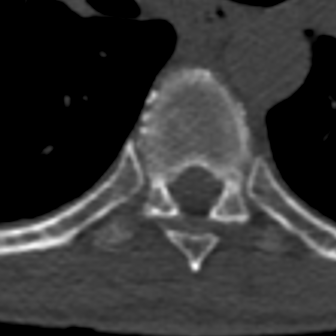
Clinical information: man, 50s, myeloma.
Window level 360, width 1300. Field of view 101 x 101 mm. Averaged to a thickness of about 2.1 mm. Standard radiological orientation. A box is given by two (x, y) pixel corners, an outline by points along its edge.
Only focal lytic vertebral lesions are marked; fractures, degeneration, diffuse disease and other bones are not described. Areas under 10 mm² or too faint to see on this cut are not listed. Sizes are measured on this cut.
Spine CT, axial close-up, conventional reconstruction; low-dose, no contrast.
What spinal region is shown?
The slice lies in the thoracic spine.
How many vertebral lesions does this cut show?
No focal lytic lesion is marked on this image.